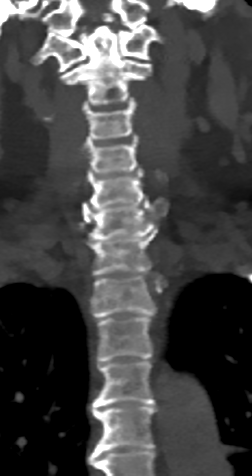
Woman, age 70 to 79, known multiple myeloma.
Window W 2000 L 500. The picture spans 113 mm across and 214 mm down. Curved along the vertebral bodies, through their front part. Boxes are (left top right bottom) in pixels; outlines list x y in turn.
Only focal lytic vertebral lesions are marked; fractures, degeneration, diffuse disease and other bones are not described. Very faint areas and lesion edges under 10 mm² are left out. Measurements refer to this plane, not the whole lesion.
Coronal CT reformat of the spine, monoenergetic 40 keV image; low-dose technique without contrast.
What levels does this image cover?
Levels shown: C1 to T5.
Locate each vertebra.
C1: (34 24 159 70)
C2: (61 27 151 104)
C3: (82 100 135 139)
C4: (84 138 135 172)
C5: (88 172 144 209)
C6: (82 198 168 239)
C7: (90 235 154 273)
T1: (91 276 155 316)
T2: (97 318 152 360)
T3: (93 361 152 407)
T4: (91 407 154 458)
T5: (92 452 154 475)
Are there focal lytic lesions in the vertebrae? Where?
- 7 x 6 mm focal osteolytic lesion, at (106 87 118 99).
- 8 x 4 mm focal osteolytic lesion, at (108 189 125 198).
- 6 x 3 mm focal osteolytic lesion, at (110 221 120 228).
- 10 x 5 mm focal osteolytic lesion, at (123 382 143 393).
- 6 x 4 mm focal osteolytic lesion, at (132 416 144 424).
- Partly shown focal osteolytic lesion, at (114 468 122 475).